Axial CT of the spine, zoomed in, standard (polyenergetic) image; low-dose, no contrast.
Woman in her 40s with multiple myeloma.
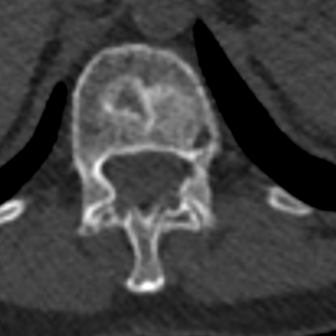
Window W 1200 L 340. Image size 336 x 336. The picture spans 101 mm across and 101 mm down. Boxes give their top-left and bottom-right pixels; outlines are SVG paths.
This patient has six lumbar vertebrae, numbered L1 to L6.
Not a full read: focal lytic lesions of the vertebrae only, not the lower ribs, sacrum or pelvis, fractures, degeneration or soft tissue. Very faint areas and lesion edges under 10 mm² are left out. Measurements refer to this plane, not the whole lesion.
Thoracic and lumbar spine.
Levels in the slice: T12 and L1.
The vertebra's cross-section is at x1=73 y1=44 x2=218 y2=235.
Lesions:
[{"label": "focal osteolytic lesion", "size": "8 x 4 mm", "location": "x1=193 y1=125 x2=210 y2=147"}]